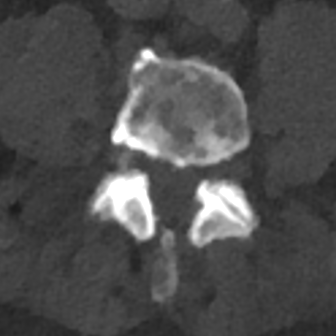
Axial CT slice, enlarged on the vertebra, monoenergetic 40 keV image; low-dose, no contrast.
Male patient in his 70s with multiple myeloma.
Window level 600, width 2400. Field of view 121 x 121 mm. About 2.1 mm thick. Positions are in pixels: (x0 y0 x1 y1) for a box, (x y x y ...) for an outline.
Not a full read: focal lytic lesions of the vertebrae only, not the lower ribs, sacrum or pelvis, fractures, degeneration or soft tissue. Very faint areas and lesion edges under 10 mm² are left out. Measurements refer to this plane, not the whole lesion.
Region: lumbar spine.
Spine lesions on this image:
- 19 by 8 mm lytic lesion, outline (169 99 173 105 170 113 172 120 194 132 191 140 182 149 177 148 179 143 160 121 160 111 157 106).